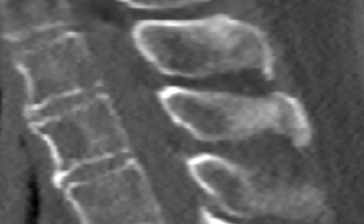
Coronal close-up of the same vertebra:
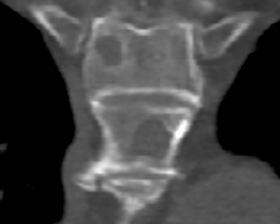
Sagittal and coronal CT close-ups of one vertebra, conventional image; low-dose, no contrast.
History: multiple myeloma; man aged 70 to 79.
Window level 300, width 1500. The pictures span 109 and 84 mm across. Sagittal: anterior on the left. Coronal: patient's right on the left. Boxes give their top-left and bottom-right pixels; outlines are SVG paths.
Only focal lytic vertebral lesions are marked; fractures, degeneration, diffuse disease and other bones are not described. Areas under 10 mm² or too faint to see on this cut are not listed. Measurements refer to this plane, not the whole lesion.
Region: thoracic spine.
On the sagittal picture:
Osteolytic lesion, partly visible, at x1=8 y1=0 x2=27 y2=11. 8 x 5 mm osteolytic lesion, at x1=77 y1=61 x2=94 y2=86. Osteolytic lesion, 13 x 9 mm, at x1=54 y1=120 x2=85 y2=157; about 50 HU inside. Osteolytic lesion, 7 x 5 mm, at x1=93 y1=104 x2=109 y2=125. Osteolytic lesion, 12 x 7 mm, seen as 2 separate areas, of which the first was measured, x1=73 y1=184 x2=111 y2=209 and x1=95 y1=213 x2=120 y2=223; about 100 HU inside. Osteolytic lesion, 9 x 4 mm, at x1=125 y1=170 x2=137 y2=197.
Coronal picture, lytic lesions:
10 x 7 mm osteolytic lesion, at x1=95 y1=36 x2=120 y2=65; about 60 HU inside. Osteolytic lesion, 14 x 11 mm, at x1=128 y1=118 x2=169 y2=157; about 60 HU inside.
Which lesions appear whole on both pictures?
Sagittal x1=54 y1=120 x2=85 y2=157 matches coronal x1=128 y1=118 x2=169 y2=157; AP 9 mm, transverse 12 mm, craniocaudal 12 mm.